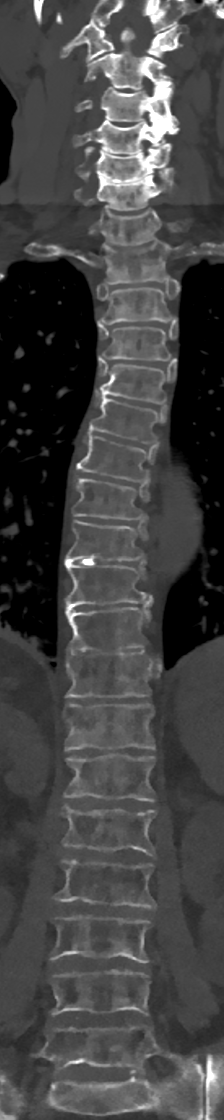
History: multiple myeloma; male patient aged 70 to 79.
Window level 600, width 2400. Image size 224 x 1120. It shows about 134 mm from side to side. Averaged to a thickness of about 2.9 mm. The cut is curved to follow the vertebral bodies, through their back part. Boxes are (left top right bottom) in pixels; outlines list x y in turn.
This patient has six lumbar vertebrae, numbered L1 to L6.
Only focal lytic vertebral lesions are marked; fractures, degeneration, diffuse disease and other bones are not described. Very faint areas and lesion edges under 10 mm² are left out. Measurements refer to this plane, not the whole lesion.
Spine CT, coronal reformat, monoenergetic 40 keV image; low-dose, no contrast.
Vertebrae in view: C1 to L6.
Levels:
C1: (60 20 187 60)
C2: (86 30 173 90)
C3: (75 87 178 125)
C4: (73 119 178 153)
C5: (76 144 171 182)
C6: (74 168 173 210)
C7: (89 205 189 245)
T1: (104 240 166 284)
T2: (102 287 171 324)
T3: (104 327 171 360)
T4: (100 364 166 403)
T5: (90 398 158 443)
T6: (77 436 145 482)
T7: (71 479 140 519)
T8: (66 521 142 562)
T9: (65 561 146 609)
T10: (66 607 145 650)
T11: (66 650 151 697)
T12: (63 703 155 749)
L1: (63 754 155 800)
L2: (61 807 155 855)
L3: (54 860 154 907)
L4: (50 916 150 962)
L5: (50 970 150 1014)
L6: (37 1026 162 1069)
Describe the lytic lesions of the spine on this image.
6 x 3 mm focal osteolytic lesion, at (104 212 109 221). 8 x 3 mm focal osteolytic lesion, seen as 2 separate areas, of which the first was measured, (112 224 117 236) and (127 232 130 240). Focal osteolytic lesion, 11 x 7 mm, at (146 245 160 258). 5 x 3 mm focal osteolytic lesion, at (113 297 117 304). 9 x 6 mm focal osteolytic lesion, at (84 488 94 500). 8 x 6 mm focal osteolytic lesion, seen as 2 separate areas, of which the first was measured, (83 574 93 584) and (86 618 94 629). 11 x 9 mm focal osteolytic lesion, at (79 662 96 677). Focal osteolytic lesion, 16 x 7 mm, at (102 671 114 694). Focal osteolytic lesion, 6 x 4 mm, at (66 708 73 715). Focal osteolytic lesion, 10 x 4 mm, at (127 781 140 791). 13 x 10 mm focal osteolytic lesion, at (79 816 96 833). Focal osteolytic lesion, 8 x 4 mm, at (130 821 143 827). Focal osteolytic lesion, 14 x 12 mm, at (123 870 143 890). 20 x 12 mm focal osteolytic lesion, seen as 3 separate areas, of which the first was measured, (91 921 110 952), (58 928 73 951) and (128 926 141 941). Focal osteolytic lesion, 16 x 10 mm, at (59 978 78 1002). Focal osteolytic lesion, 19 x 13 mm, at (92 980 113 1010). Focal osteolytic lesion, 9 x 5 mm, at (128 987 135 1001). 7 x 5 mm focal osteolytic lesion, at (56 1032 64 1041). Focal osteolytic lesion, 12 x 9 mm, at (94 1042 108 1060). Focal osteolytic lesion, 13 x 7 mm, at (128 1031 143 1050).
Summary: 20 focal osteolytic lesions.